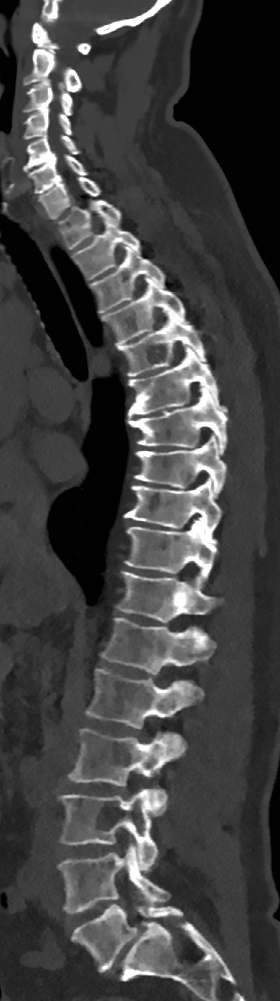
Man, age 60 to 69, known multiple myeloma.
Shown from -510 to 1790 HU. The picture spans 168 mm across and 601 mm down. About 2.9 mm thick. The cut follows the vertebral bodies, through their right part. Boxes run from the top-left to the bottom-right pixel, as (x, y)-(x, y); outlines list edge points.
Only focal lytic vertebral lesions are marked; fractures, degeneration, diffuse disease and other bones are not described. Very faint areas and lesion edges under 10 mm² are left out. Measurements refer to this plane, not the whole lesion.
Sagittal CT reformat of the spine, 40 keV virtual monoenergetic image; non-contrast, dual-layer spectral CT.
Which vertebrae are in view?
Vertebrae in view: C1 to L5.
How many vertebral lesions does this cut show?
Seven lytic lesions.
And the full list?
6 by 4 mm lytic lesion, at (121, 272)-(128, 282).
12 by 7 mm lytic lesion, at (125, 311)-(136, 330).
14 by 12 mm lytic lesion, at (146, 344)-(167, 363).
7 by 5 mm lytic lesion, at (162, 460)-(172, 468).
12 by 6 mm lytic lesion, at (149, 493)-(159, 511).
30 by 18 mm lytic lesion, outline (105, 802) (114, 802) (112, 805) (114, 807) (125, 812) (140, 812) (143, 818) (143, 823) (139, 827) (142, 828) (142, 830) (139, 831) (136, 824) (130, 818) (120, 818) (108, 830) (97, 829) (95, 826) (97, 823) (97, 816).
6 by 4 mm lytic lesion, at (108, 861)-(114, 869).